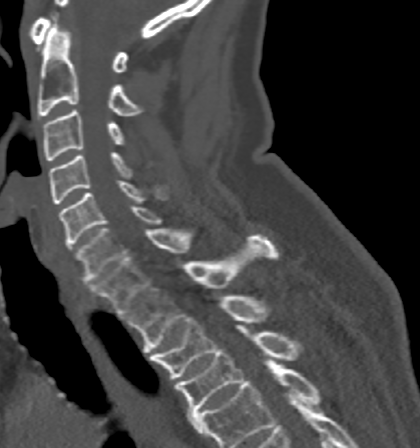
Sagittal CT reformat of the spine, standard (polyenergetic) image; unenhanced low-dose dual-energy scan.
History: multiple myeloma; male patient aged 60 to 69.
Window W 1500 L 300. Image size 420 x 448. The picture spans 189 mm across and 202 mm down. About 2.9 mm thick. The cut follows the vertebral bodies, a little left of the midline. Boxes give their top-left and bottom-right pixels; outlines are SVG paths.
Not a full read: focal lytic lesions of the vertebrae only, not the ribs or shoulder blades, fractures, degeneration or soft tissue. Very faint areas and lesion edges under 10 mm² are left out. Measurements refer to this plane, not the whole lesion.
Levels shown: C1 to T5.
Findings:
Osteolytic lesion, 19 x 12 mm, outline M64 64L67 65V71L69 73V76L66 79L69 84V90L64 91L63 88L60 87L57 89L58 93L55 96L45 99L42 98L46 74L60 68Z; about 10 HU inside. 12 x 3 mm osteolytic lesion, at x1=70 y1=117 x2=78 y2=142. 8 x 3 mm osteolytic lesion, at x1=124 y1=272 x2=138 y2=281. Osteolytic lesion, 6 x 3 mm, at x1=169 y1=356 x2=181 y2=362. Osteolytic lesion, 5 x 4 mm, at x1=185 y1=346 x2=193 y2=355. Osteolytic lesion, 10 x 7 mm, at x1=185 y1=383 x2=206 y2=400; about 50 HU inside. 5 x 4 mm osteolytic lesion, at x1=220 y1=363 x2=229 y2=373. 18 x 13 mm osteolytic lesion, outline M235 407L240 409L245 415L247 424L242 428L235 429L236 433L232 437L214 432L209 428L207 417L210 416L216 419L218 414L225 415L226 410Z; about 60 HU inside.
Summary: eight osteolytic lesions.